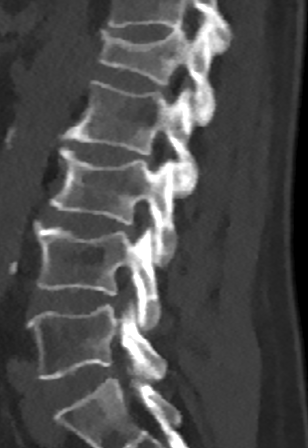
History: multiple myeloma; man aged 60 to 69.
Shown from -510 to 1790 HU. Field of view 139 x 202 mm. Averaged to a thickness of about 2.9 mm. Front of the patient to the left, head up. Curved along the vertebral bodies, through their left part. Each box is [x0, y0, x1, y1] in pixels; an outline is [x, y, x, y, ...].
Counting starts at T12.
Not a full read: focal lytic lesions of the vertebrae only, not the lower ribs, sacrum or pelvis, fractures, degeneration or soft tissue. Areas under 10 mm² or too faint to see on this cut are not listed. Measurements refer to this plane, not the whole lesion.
Sagittal reconstruction of a spine CT, 40 keV virtual monoenergetic image; low-dose technique without contrast.
The image shows T12 to L5.
Findings:
- 15 mm focal osteolytic lesion, at [124, 104, 156, 125].
- 11 mm focal osteolytic lesion, at [80, 247, 104, 262].